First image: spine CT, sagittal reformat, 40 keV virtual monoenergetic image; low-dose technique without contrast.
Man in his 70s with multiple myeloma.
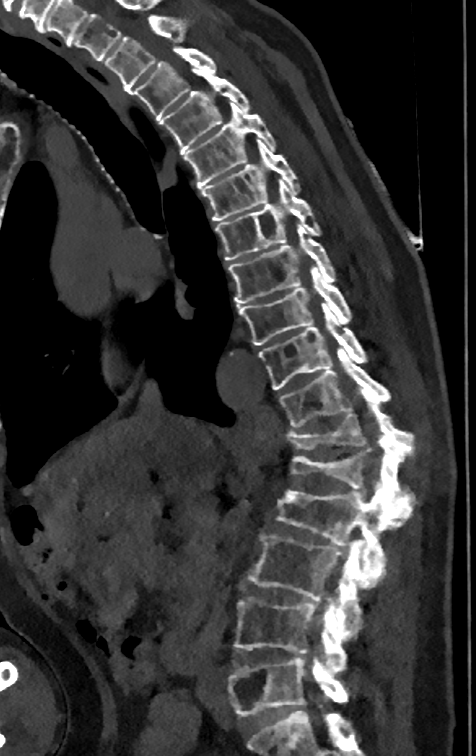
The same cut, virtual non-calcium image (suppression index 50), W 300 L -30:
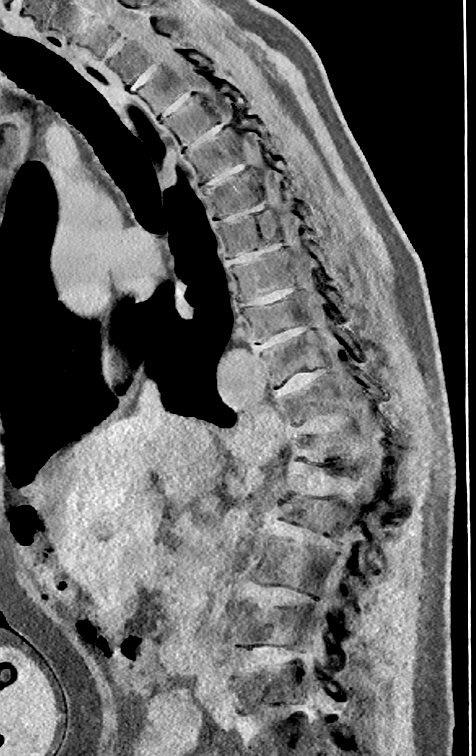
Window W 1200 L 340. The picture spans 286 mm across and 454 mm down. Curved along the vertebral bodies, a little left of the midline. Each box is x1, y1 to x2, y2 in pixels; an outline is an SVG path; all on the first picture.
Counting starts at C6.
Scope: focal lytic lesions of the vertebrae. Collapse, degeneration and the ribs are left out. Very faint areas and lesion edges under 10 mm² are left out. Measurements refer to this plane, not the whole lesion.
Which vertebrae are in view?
Vertebrae in view: C6 to L5.
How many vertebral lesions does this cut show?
20 osteolytic lesions.
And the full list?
- 0.7 x 0.4 cm osteolytic lesion, at x1=84 y1=28 x2=93 y2=37.
- 0.6 x 0.4 cm osteolytic lesion, at x1=108 y1=30 x2=115 y2=36.
- 0.8 x 0.4 cm osteolytic lesion, at x1=115 y1=52 x2=122 y2=63.
- 0.8 x 0.4 cm osteolytic lesion, at x1=137 y1=51 x2=148 y2=62.
- 1.6 x 0.7 cm osteolytic lesion, at x1=142 y1=87 x2=161 y2=109.
- 2.0 x 1.1 cm osteolytic lesion, outline M181 113L185 114V116L182 118L179 127H186L190 133L185 139L187 141L186 144L181 141V137L177 132L178 127L173 124L172 125L168 120L175 114Z.
- 0.6 x 0.5 cm osteolytic lesion, at x1=193 y1=105 x2=200 y2=114.
- 0.5 x 0.4 cm osteolytic lesion, in 2 parts (size of the first), x1=202 y1=159 x2=208 y2=167 and x1=222 y1=149 x2=229 y2=156.
- 1.2 x 0.8 cm osteolytic lesion, in 2 parts (size of the first), x1=215 y1=195 x2=229 y2=214 and x1=234 y1=178 x2=250 y2=195.
- 1.9 x 1.1 cm osteolytic lesion, in 3 parts (size of the first), x1=237 y1=217 x2=255 y2=247, x1=258 y1=212 x2=275 y2=237 and x1=224 y1=227 x2=236 y2=253.
- 0.7 x 0.3 cm osteolytic lesion, at x1=307 y1=216 x2=312 y2=226.
- 0.5 x 0.3 cm osteolytic lesion, at x1=247 y1=270 x2=252 y2=277.
- 1.8 x 1.1 cm osteolytic lesion, at x1=268 y1=253 x2=286 y2=281.
- 2.5 x 1.8 cm osteolytic lesion, outline M276 307L281 309L286 324L283 326L274 327L271 330H265V335L261 338H258L256 335L254 322L247 312H253L256 315L263 316L267 321H270L271 318L274 316Z.
- 1.9 x 0.9 cm osteolytic lesion, in 3 parts (size of the first), outline M273 352L278 353L280 357L281 368L283 370V378L279 382L274 377L271 367L272 365L268 362L265 357L266 354H268L271 357Z, x1=284 y1=343 x2=296 y2=357 and x1=287 y1=360 x2=299 y2=371.
- 0.7 x 0.6 cm osteolytic lesion, at x1=305 y1=331 x2=314 y2=342.
- 1.3 x 1.2 cm osteolytic lesion, at x1=302 y1=392 x2=322 y2=412.
- 2.1 x 1.2 cm osteolytic lesion, in 2 parts (size of the first), outline M320 504L322 505L320 511L321 513L327 507H333L336 510L347 512L348 519H335L334 515L332 513H329L325 518V523H321L317 519L315 520V516L318 513V507L320 506Z and x1=284 y1=504 x2=304 y2=519.
- 3.4 x 1.9 cm osteolytic lesion, outline M290 551H309L317 553L307 557L309 563H302L295 566L298 570L303 571L300 577L303 581L284 582L267 580L268 577L273 576L274 573L282 571L276 569L272 563L284 561L285 558L291 557L293 554Z.
- 2.8 x 1.7 cm osteolytic lesion, outline M261 669L266 671L265 682L262 687L263 692L256 701L252 702V707L249 710H243V705L240 704L233 687L240 678H248L253 672H258Z.